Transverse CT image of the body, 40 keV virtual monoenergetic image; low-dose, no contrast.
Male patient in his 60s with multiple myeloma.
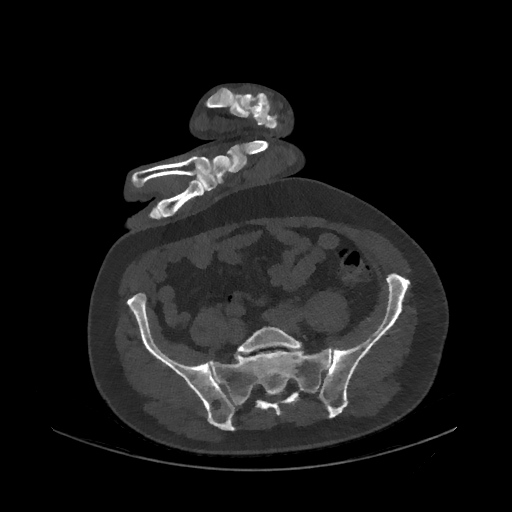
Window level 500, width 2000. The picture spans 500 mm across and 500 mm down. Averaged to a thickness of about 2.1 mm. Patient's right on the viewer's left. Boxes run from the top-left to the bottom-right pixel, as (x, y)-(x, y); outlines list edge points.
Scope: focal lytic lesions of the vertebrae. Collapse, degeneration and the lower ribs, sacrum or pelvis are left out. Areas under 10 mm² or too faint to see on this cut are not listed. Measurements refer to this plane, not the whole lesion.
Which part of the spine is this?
Region: lumbar spine.
This is L5.
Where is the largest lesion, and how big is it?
No lytic lesion is recorded on this cut.